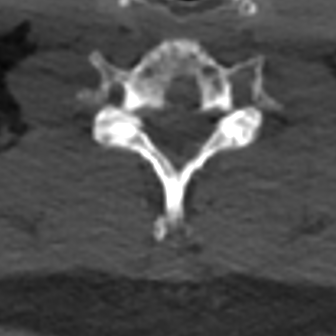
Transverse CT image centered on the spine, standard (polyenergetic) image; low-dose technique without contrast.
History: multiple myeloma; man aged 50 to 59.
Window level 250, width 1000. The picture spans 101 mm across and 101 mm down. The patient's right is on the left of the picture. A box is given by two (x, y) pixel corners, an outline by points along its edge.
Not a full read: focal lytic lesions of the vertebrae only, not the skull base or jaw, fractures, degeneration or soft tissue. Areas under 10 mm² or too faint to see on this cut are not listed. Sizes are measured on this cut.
The slice lies in the cervical spine.
Spine lesions on this image:
[{"label": "lytic lesion", "size": "12 x 11 mm", "location": "outline (175, 75) (191, 75) (195, 79) (199, 88) (199, 103) (195, 109) (174, 109) (164, 99) (164, 92)"}]